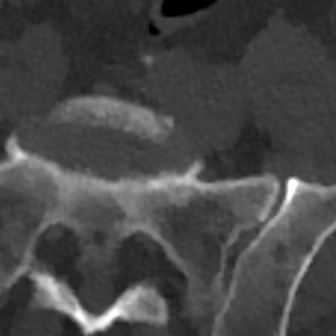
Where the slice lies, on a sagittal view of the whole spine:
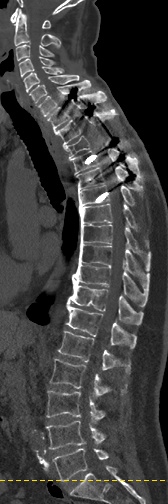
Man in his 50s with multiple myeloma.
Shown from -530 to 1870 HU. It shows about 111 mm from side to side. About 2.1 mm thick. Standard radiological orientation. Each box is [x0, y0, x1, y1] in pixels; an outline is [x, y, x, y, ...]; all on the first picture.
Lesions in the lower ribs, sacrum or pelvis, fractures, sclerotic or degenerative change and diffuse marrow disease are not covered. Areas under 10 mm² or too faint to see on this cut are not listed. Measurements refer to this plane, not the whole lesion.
Top picture: spine CT, axial close-up, virtual monoenergetic reconstruction at 40 keV; low-dose, no contrast.
The slice passes through L5.
L5 lies at [67, 97, 158, 132].
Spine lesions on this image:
No focal lytic lesion is marked on this image.